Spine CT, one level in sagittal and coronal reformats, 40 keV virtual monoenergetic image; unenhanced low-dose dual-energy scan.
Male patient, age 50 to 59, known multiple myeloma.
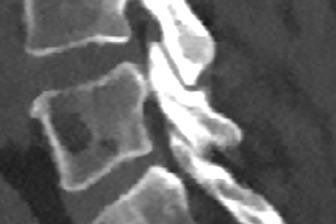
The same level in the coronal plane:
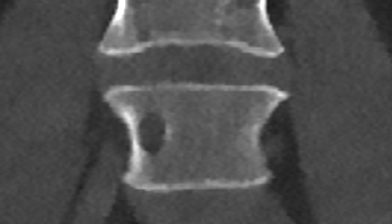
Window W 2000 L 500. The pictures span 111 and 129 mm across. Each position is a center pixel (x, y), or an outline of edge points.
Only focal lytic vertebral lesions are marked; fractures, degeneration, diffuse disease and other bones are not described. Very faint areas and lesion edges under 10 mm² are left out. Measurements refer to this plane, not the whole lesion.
Region: lumbar spine.
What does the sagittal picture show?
Focal osteolytic lesion, 27 x 12 mm, outline (54, 99) (63, 103) (67, 109) (78, 112) (90, 134) (106, 135) (112, 139) (115, 153) (102, 159) (96, 155) (97, 144) (88, 141) (88, 148) (73, 155) (60, 143) (51, 122) (51, 102).
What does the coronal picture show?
Partly visible focal osteolytic lesion, at center (245, 4). Focal osteolytic lesion, 15 x 9 mm, at center (152, 133).
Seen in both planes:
Sagittal center (83, 129) matches coronal center (152, 133); AP 21 mm, transverse 9 mm, craniocaudal 20 mm.